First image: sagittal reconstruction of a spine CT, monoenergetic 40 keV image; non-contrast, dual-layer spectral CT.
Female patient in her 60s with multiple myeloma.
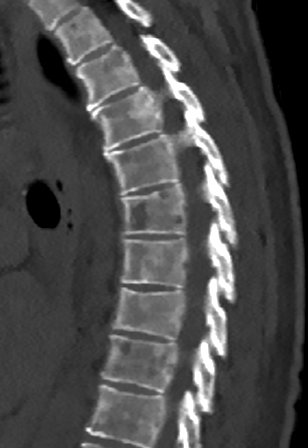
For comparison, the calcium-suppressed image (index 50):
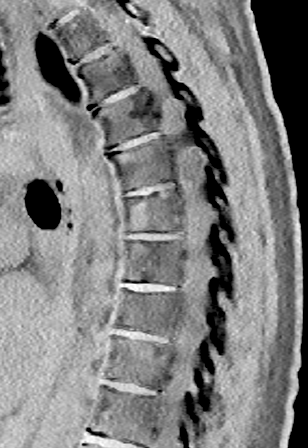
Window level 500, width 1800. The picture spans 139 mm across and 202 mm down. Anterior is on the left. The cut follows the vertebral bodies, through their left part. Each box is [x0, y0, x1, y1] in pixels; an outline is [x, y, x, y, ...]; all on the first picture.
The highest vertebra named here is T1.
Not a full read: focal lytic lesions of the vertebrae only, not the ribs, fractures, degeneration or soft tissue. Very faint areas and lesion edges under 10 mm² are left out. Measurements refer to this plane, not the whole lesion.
The image shows T1 to T10.
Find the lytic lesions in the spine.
[{"label": "focal osteolytic lesion", "size": "13 x 7 mm", "location": "outline [141, 202, 145, 204, 144, 210, 146, 212, 146, 218, 144, 223, 146, 226, 143, 229, 134, 229, 132, 224, 135, 223, 136, 220, 132, 216, 132, 210]"},
{"label": "focal osteolytic lesion", "size": "6 x 4 mm", "location": "[121, 342, 130, 354]"}]